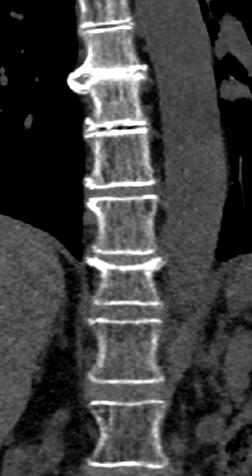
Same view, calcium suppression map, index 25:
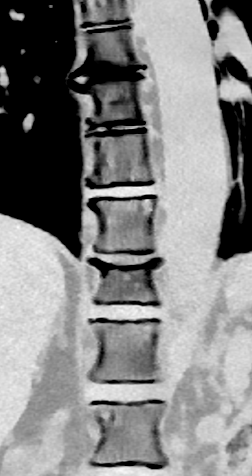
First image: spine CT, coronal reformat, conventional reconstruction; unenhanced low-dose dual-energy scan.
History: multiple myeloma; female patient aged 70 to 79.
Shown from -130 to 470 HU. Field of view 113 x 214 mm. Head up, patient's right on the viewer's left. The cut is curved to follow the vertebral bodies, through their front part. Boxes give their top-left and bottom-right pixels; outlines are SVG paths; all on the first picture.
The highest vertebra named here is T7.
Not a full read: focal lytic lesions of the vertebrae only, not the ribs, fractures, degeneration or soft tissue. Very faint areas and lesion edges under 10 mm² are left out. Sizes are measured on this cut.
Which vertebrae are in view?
The image shows T7 to L2.
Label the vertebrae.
T7: x1=79 y1=0 x2=130 y2=26
T8: x1=70 y1=26 x2=145 y2=76
T9: x1=68 y1=73 x2=146 y2=127
T10: x1=86 y1=129 x2=155 y2=188
T11: x1=87 y1=195 x2=157 y2=253
T12: x1=87 y1=258 x2=162 y2=304
L1: x1=88 y1=319 x2=162 y2=383
L2: x1=88 y1=400 x2=166 y2=467
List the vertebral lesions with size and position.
Partly shown focal lytic lesion, at x1=88 y1=0 x2=104 y2=18.
13 x 6 mm focal lytic lesion, in 2 parts (size of the first), x1=105 y1=142 x2=117 y2=170 and x1=103 y1=171 x2=109 y2=181.
6 x 4 mm focal lytic lesion, at x1=143 y1=200 x2=151 y2=211.
5 x 3 mm focal lytic lesion, at x1=114 y1=413 x2=121 y2=424.